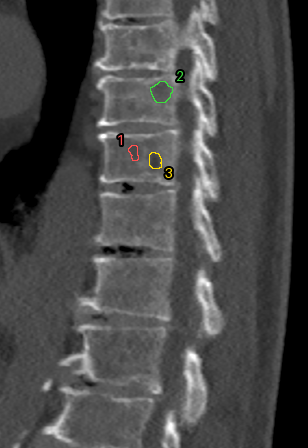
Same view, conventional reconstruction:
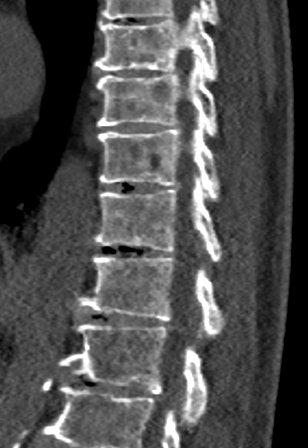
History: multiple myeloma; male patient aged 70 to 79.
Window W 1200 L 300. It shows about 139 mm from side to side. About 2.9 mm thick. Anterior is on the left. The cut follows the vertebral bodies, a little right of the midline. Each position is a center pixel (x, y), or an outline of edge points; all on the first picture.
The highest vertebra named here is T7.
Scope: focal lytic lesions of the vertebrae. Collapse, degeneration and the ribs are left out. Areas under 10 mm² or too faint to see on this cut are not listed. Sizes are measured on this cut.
First image: sagittal CT reformat of the spine, virtual monoenergetic reconstruction at 80 keV; non-contrast, dual-layer spectral CT.
Vertebrae in view: T7 to L2.
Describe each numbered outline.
1. Osteolytic lesion, 6 by 4 mm, at center (133, 152).
2. 9 by 8 mm osteolytic lesion, at center (161, 91).
3. Osteolytic lesion, 7 by 5 mm, at center (155, 160).